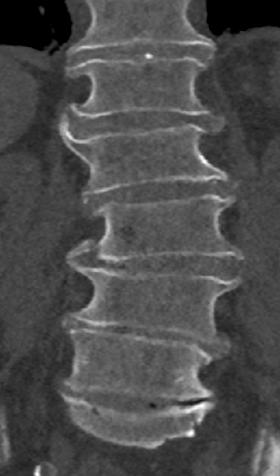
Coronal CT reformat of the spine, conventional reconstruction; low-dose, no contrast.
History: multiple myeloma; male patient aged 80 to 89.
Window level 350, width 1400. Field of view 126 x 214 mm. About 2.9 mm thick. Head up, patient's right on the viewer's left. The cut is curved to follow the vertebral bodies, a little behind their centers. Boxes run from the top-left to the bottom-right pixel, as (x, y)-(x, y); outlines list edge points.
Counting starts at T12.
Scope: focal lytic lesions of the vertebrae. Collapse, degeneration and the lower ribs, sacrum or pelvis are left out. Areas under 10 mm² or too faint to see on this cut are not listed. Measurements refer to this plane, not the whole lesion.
The image shows T12 to L5.
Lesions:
8 by 6 mm focal lytic lesion, at (121, 226)-(135, 243).